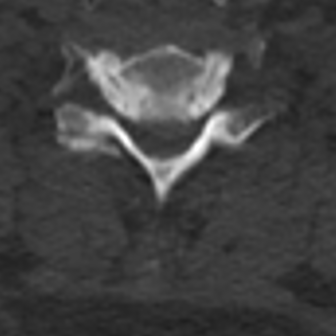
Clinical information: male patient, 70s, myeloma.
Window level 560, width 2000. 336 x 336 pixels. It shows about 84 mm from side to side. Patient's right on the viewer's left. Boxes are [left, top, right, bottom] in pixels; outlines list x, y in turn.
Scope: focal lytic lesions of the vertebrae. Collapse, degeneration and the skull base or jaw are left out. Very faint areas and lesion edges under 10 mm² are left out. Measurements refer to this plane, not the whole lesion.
Transverse CT image centered on the spine, conventional image; non-contrast, dual-layer spectral CT.
The slice lies in the cervical spine.
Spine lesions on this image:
No lytic lesion was outlined on this cut.